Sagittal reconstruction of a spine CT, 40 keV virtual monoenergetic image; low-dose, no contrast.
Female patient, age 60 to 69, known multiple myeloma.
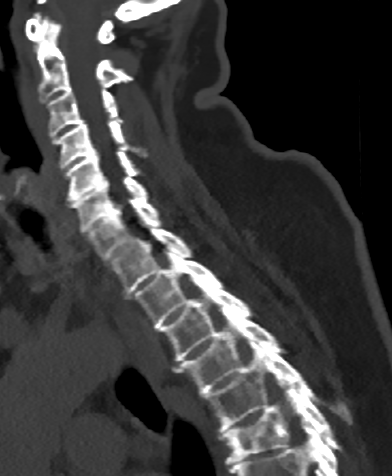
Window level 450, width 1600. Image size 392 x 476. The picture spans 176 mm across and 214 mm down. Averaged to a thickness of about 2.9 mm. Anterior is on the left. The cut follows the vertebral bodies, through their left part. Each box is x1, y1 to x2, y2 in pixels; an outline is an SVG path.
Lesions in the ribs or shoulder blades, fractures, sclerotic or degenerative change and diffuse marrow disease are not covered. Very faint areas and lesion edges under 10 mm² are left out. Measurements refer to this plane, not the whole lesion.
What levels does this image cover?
Levels shown: C1 to T7.
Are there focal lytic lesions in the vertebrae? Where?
4 by 3 mm focal lytic lesion, at x1=46 y1=60 x2=53 y2=68.
12 by 5 mm focal lytic lesion, at x1=143 y1=293 x2=161 y2=313.
14 by 10 mm focal lytic lesion, outline M187 320H190L204 334L202 336H194L190 340L188 347L181 350L178 343L180 337L176 332L180 326L186 324Z.
11 by 9 mm focal lytic lesion, at x1=201 y1=357 x2=221 y2=377.
8 by 7 mm focal lytic lesion, at x1=219 y1=393 x2=234 y2=408.
10 by 6 mm focal lytic lesion, in 2 parts (size of the first), x1=257 y1=426 x2=275 y2=444 and x1=243 y1=440 x2=250 y2=448.
Partly shown focal lytic lesion, at x1=274 y1=464 x2=292 y2=475.